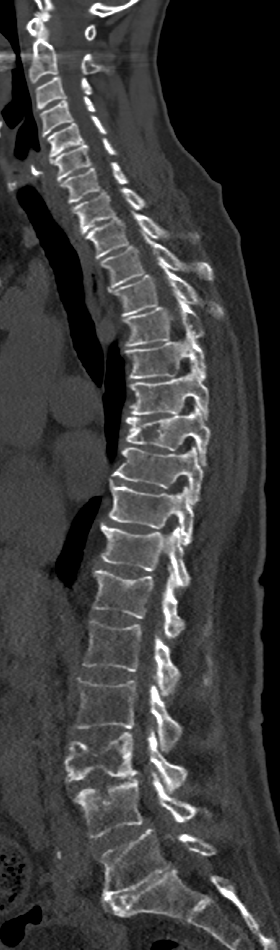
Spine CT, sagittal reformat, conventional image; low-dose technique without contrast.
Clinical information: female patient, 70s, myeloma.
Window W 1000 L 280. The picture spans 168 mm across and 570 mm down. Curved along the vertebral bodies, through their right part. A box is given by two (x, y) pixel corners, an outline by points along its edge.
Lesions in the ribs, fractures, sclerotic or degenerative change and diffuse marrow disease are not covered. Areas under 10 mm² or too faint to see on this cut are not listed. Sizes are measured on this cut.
Levels shown: C1 to L5.
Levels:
C1: (27, 12)-(96, 41)
C2: (28, 26)-(112, 82)
C3: (36, 77)-(91, 109)
C4: (40, 97)-(95, 134)
C5: (48, 116)-(105, 158)
C6: (50, 138)-(115, 180)
C7: (61, 162)-(126, 202)
T1: (72, 188)-(143, 233)
T2: (86, 214)-(198, 258)
T3: (100, 240)-(213, 287)
T4: (111, 266)-(221, 316)
T5: (124, 298)-(203, 345)
T6: (126, 331)-(206, 379)
T7: (131, 368)-(208, 418)
T8: (126, 407)-(210, 463)
T9: (113, 447)-(203, 503)
T10: (110, 483)-(193, 544)
T11: (101, 525)-(188, 587)
T12: (93, 570)-(183, 637)
L1: (84, 620)-(210, 694)
L2: (75, 680)-(182, 751)
L3: (64, 732)-(185, 792)
L4: (74, 773)-(209, 837)
L5: (100, 829)-(215, 897)
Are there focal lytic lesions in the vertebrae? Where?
[{"label": "focal lytic lesion", "size": "4 x 3 mm", "location": "(87, 65)-(91, 71)"},
{"label": "focal lytic lesion", "size": "5 x 4 mm", "location": "(62, 156)-(69, 162)"},
{"label": "focal lytic lesion", "size": "6 x 3 mm", "location": "(80, 153)-(85, 162)"},
{"label": "focal lytic lesion", "size": "12 x 4 mm", "location": "(188, 314)-(198, 330)"},
{"label": "focal lytic lesion", "size": "6 x 5 mm", "location": "(155, 350)-(164, 359)"},
{"label": "focal lytic lesion", "size": "6 x 5 mm", "location": "(167, 364)-(175, 374)"},
{"label": "focal lytic lesion", "size": "6 x 5 mm", "location": "(154, 396)-(161, 405)"},
{"label": "focal lytic lesion", "size": "13 x 9 mm", "location": "(141, 424)-(159, 440)"},
{"label": "focal lytic lesion", "size": "8 x 6 mm", "location": "(151, 498)-(161, 510)"},
{"label": "focal lytic lesion", "size": "14 x 10 mm", "location": "(114, 644)-(133, 665)"},
{"label": "focal lytic lesion", "size": "20 x 15 mm", "location": "(103, 693)-(128, 722)"},
{"label": "focal lytic lesion", "size": "6 x 3 mm", "location": "(167, 730)-(173, 738)"},
{"label": "focal lytic lesion", "size": "31 x 11 mm", "location": "outline (108, 750) (115, 750) (118, 753) (122, 759) (120, 764) (115, 767) (111, 764) (102, 764) (100, 761) (98, 761) (96, 763) (86, 765) (82, 769) (78, 769) (73, 764) (71, 764) (74, 758) (77, 758) (84, 754) (90, 754) (95, 757) (97, 757) (98, 755) (103, 756)"}]